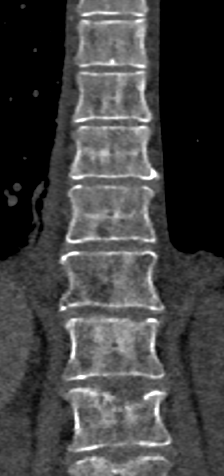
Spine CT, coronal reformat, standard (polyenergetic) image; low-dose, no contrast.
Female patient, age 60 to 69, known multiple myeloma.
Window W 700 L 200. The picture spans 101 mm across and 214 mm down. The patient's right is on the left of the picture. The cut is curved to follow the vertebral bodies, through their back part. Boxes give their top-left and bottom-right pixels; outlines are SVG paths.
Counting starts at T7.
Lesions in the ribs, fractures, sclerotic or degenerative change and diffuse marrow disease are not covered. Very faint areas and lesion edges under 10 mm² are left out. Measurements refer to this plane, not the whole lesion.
Vertebrae in view: T7 to L3.
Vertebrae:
T7: x1=77 y1=0 x2=147 y2=16; T8: x1=75 y1=19 x2=147 y2=66; T9: x1=73 y1=72 x2=150 y2=121; T10: x1=68 y1=127 x2=156 y2=179; T11: x1=66 y1=186 x2=154 y2=243; T12: x1=60 y1=251 x2=163 y2=310; L1: x1=63 y1=319 x2=163 y2=379; L2: x1=66 y1=388 x2=169 y2=450; L3: x1=70 y1=457 x2=169 y2=475
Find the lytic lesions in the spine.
5 mm lytic lesion, at x1=88 y1=30 x2=95 y2=41. Lytic lesion, 5 mm, at x1=91 y1=98 x2=100 y2=109. Lytic lesion, 7 mm, at x1=67 y1=290 x2=80 y2=301. 12 mm lytic lesion, at x1=88 y1=277 x2=112 y2=301; attenuation near 30 HU. 9 mm lytic lesion, at x1=136 y1=255 x2=152 y2=273; attenuation near 50 HU. 7 mm lytic lesion, at x1=79 y1=356 x2=91 y2=368. Lytic lesion, partly visible, at x1=146 y1=465 x2=158 y2=475.
Total: seven lytic lesions.